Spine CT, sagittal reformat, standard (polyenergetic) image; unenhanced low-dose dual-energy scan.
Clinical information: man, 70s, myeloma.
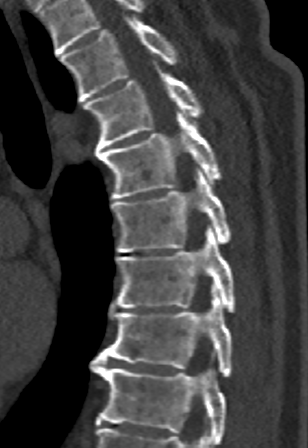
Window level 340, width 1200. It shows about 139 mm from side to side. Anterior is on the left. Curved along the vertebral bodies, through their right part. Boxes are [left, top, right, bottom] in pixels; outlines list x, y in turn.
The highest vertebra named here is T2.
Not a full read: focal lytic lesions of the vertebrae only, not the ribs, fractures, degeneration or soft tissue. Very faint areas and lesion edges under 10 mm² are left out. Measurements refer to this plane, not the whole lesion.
Levels shown: T2 to T10.
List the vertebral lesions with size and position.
- Osteolytic lesion, 5 by 4 mm, at [142, 170, 150, 179].
- Osteolytic lesion, 5 by 4 mm, at [131, 346, 139, 355].